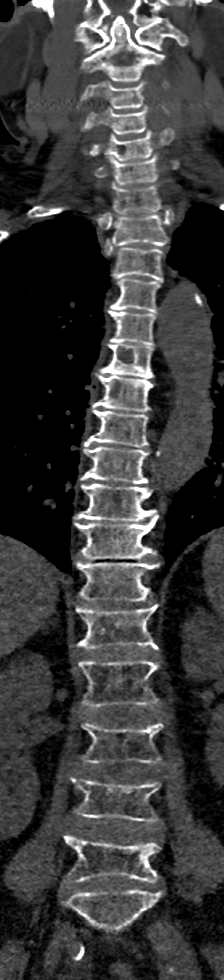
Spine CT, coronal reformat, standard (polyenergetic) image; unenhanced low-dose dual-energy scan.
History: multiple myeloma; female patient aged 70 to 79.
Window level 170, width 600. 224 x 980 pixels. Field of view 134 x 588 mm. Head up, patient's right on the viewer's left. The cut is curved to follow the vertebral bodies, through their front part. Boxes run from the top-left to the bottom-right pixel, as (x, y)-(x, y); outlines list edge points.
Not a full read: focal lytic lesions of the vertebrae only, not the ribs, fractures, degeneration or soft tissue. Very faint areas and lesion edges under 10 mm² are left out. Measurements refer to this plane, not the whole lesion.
The image shows C1 to L5.
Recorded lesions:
Lytic lesion, 1.8 x 0.9 cm, at (112, 51)-(140, 65). 0.6 x 0.3 cm lytic lesion, at (112, 91)-(121, 95). Lytic lesion, 0.6 x 0.5 cm, at (116, 145)-(126, 153). Lytic lesion, 0.7 x 0.3 cm, at (121, 167)-(132, 171). 1.1 x 0.5 cm lytic lesion, at (146, 255)-(154, 272). Lytic lesion, 1.0 x 0.4 cm, at (140, 291)-(147, 306). Lytic lesion, 1.1 x 0.9 cm, in 2 parts (size of the first), (117, 348)-(132, 363) and (138, 354)-(145, 365). 1.1 x 0.6 cm lytic lesion, at (109, 382)-(120, 398). Lytic lesion, 0.7 x 0.3 cm, at (108, 422)-(119, 428). 1.6 x 0.9 cm lytic lesion, at (97, 494)-(121, 508). Lytic lesion, 1.2 x 0.8 cm, at (91, 528)-(108, 543). 1.1 x 0.6 cm lytic lesion, at (95, 678)-(105, 694). Lytic lesion, 0.6 x 0.3 cm, at (116, 734)-(126, 738). Lytic lesion, 1.7 x 1.1 cm, at (128, 735)-(147, 757). 1.2 x 0.8 cm lytic lesion, at (82, 845)-(100, 861). Lytic lesion, 1.0 x 0.6 cm, at (127, 853)-(137, 867).
In all, 16 lytic lesions on this image.